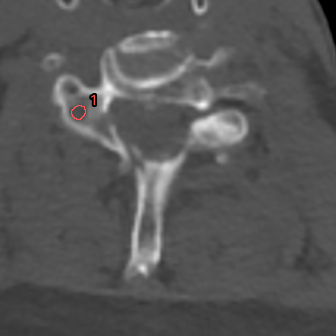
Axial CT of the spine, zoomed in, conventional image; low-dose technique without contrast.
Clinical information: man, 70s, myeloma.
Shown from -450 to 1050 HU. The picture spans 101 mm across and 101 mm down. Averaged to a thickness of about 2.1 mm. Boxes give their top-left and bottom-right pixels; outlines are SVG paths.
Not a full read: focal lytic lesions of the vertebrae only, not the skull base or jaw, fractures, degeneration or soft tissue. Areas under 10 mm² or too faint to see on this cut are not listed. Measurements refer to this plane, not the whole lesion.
Cervical spine.
The slice cuts parts of C5, C6 and C7.
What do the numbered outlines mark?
1. 4 mm focal lytic lesion, at x1=72 y1=106 x2=84 y2=118.